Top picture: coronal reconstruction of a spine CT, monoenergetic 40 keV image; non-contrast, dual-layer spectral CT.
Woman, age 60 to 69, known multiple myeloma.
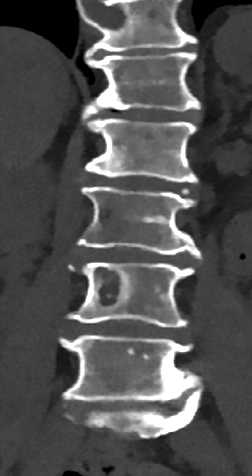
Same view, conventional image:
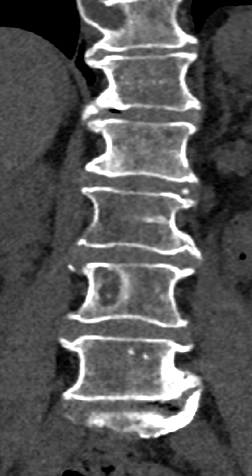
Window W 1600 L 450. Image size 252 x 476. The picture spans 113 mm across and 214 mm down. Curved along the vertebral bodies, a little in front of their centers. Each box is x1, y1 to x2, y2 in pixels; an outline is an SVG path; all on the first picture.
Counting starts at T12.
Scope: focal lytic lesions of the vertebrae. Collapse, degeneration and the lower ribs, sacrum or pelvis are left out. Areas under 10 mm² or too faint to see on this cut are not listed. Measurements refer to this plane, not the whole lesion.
Levels shown: T12 to L5.
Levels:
T12: x1=78 y1=0 x2=196 y2=54; L1: x1=84 y1=53 x2=200 y2=116; L2: x1=86 y1=119 x2=196 y2=181; L3: x1=78 y1=187 x2=200 y2=256; L4: x1=69 y1=263 x2=193 y2=326; L5: x1=60 y1=335 x2=198 y2=400
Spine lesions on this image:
Focal lytic lesion, partly visible, at x1=82 y1=0 x2=126 y2=29. Focal lytic lesion, 0.7 x 0.5 cm, at x1=100 y1=210 x2=111 y2=223. Focal lytic lesion, 1.8 x 1.0 cm, at x1=95 y1=267 x2=118 y2=305.
Summary: three focal lytic lesions.